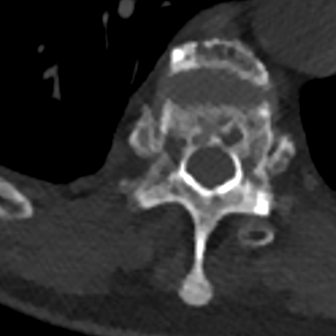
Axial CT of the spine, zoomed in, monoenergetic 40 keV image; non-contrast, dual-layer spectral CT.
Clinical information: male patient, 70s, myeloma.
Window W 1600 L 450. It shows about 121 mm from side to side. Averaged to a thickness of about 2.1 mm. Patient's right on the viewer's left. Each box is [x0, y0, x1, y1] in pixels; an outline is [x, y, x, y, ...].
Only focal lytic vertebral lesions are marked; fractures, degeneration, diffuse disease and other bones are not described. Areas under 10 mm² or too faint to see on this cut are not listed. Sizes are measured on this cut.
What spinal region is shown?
Thoracic spine.
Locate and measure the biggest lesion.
Osteolytic lesion, 1.0 x 0.7 cm, at [165, 136, 186, 164].
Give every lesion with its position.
- Osteolytic lesion, 0.8 x 0.4 cm, at [214, 47, 234, 57].
- Osteolytic lesion, 1.0 x 0.7 cm, at [165, 136, 186, 164].
- Osteolytic lesion, 0.8 x 0.5 cm, at [220, 128, 242, 145].